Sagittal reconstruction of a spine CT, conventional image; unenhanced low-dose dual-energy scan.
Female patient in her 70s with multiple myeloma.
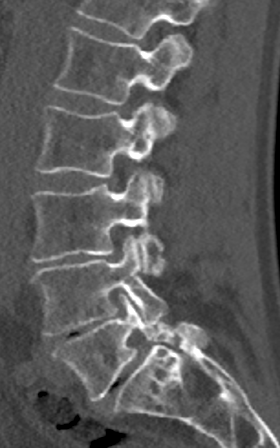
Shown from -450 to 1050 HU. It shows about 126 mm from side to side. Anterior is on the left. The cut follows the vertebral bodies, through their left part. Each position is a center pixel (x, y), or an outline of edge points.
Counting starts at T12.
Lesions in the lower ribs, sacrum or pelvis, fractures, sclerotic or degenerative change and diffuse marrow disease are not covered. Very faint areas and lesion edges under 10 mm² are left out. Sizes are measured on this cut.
Vertebrae in view: T12 to L5.
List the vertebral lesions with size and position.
- 17 x 9 mm lytic lesion, at center (84, 64).
- 7 x 4 mm lytic lesion, at center (57, 146).
- 12 x 6 mm lytic lesion, at center (109, 355).